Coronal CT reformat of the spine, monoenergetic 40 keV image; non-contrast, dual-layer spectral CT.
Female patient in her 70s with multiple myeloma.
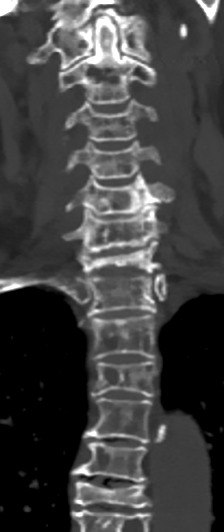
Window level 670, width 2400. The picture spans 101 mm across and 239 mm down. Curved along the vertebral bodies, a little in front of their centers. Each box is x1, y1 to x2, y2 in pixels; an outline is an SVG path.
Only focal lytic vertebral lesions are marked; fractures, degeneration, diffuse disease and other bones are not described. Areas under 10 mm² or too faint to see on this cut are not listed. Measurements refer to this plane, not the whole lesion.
The image shows C1 to T7.
Vertebrae:
C1: x1=27 y1=10 x2=149 y2=68; C2: x1=59 y1=13 x2=155 y2=104; C3: x1=66 y1=100 x2=156 y2=141; C4: x1=67 y1=141 x2=158 y2=178; C5: x1=68 y1=176 x2=173 y2=214; C6: x1=63 y1=203 x2=163 y2=249; C7: x1=77 y1=236 x2=158 y2=272; T1: x1=88 y1=276 x2=156 y2=314; T2: x1=92 y1=315 x2=156 y2=357; T3: x1=94 y1=362 x2=156 y2=396; T4: x1=87 y1=398 x2=151 y2=441; T5: x1=74 y1=442 x2=145 y2=480; T6: x1=76 y1=482 x2=149 y2=507; T7: x1=74 y1=511 x2=149 y2=531
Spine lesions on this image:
| Label | Size on this cut | Position |
|---|---|---|
| focal osteolytic lesion | 16 by 8 mm | x1=87 y1=66 x2=119 y2=83 |
| focal osteolytic lesion | 6 by 4 mm | x1=119 y1=164 x2=130 y2=172 |
| focal osteolytic lesion | 9 by 7 mm | x1=111 y1=192 x2=129 y2=208 |
| focal osteolytic lesion | 11 by 8 mm | in 2 parts (size of the first), x1=107 y1=224 x2=131 y2=240 and x1=94 y1=226 x2=105 y2=243 |
| focal osteolytic lesion | 11 by 9 mm | in 2 parts (size of the first), x1=129 y1=329 x2=149 y2=350 and x1=101 y1=331 x2=122 y2=350 |
| focal osteolytic lesion | 10 by 6 mm | in 2 parts (size of the first), x1=105 y1=368 x2=120 y2=384 and x1=139 y1=381 x2=148 y2=389 |
| focal osteolytic lesion | 14 by 7 mm | in 2 parts (size of the first), outline M139 405L144 409L142 422L138 426V431L135 433L126 432L124 427L131 422L133 419V409Z and x1=110 y1=408 x2=120 y2=429 |
| focal osteolytic lesion | 10 by 7 mm | x1=92 y1=448 x2=108 y2=469 |
| focal osteolytic lesion | partly shown | in 2 parts, x1=122 y1=519 x2=143 y2=531 and x1=85 y1=516 x2=95 y2=531 |